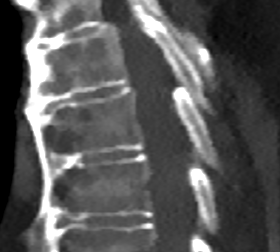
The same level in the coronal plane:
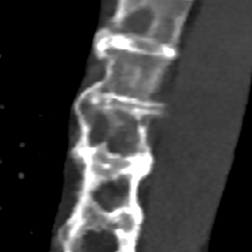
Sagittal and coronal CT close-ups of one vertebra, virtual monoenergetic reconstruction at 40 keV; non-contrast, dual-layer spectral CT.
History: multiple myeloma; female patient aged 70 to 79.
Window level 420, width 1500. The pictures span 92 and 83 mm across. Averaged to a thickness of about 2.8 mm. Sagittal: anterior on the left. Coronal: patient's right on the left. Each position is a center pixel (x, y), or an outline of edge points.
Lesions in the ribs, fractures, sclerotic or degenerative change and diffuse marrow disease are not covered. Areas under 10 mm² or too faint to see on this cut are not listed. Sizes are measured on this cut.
Thoracic spine.
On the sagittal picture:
- Osteolytic lesion, 8 x 5 mm, outline (74, 8) (82, 12) (83, 18) (74, 26) (62, 27) (65, 13).
- Osteolytic lesion, 13 x 8 mm, outline (50, 125) (58, 131) (70, 130) (82, 140) (74, 141) (70, 151) (54, 151) (45, 141) (45, 128).
- Osteolytic lesion, 15 x 11 mm, outline (69, 169) (86, 171) (89, 175) (97, 177) (89, 181) (86, 186) (73, 184) (70, 186) (67, 195) (75, 201) (72, 204) (78, 209) (75, 212) (70, 211) (53, 191) (58, 181) (67, 178).
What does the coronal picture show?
Osteolytic lesion, 12 x 8 mm, outline (143, 8) (151, 11) (152, 18) (148, 29) (143, 33) (121, 31) (123, 20).
Osteolytic lesion, 17 x 14 mm, outline (119, 111) (133, 117) (137, 122) (134, 136) (126, 139) (131, 145) (121, 152) (111, 152) (105, 140) (92, 144) (90, 132) (93, 115) (99, 113) (106, 118) (107, 132) (113, 136) (124, 130) (124, 122) (117, 113).
Osteolytic lesion, partly visible, seen as 2 separate areas, outline (126, 218) (132, 221) (128, 228) (118, 227) (106, 230) (117, 243) (116, 251) (84, 251) (85, 234) (89, 230) (96, 230) (94, 224) (87, 224) (88, 220) (104, 220) (107, 224) (117, 224) and center (117, 188).
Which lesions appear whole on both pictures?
Sagittal center (72, 18) matches coronal center (136, 20); AP 7 mm, transverse 10 mm, craniocaudal 8 mm.
Sagittal center (63, 138) matches coronal center (113, 131); AP 12 mm, transverse 16 mm, craniocaudal 14 mm.